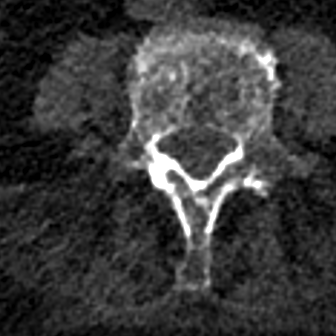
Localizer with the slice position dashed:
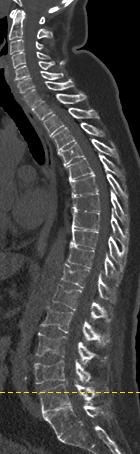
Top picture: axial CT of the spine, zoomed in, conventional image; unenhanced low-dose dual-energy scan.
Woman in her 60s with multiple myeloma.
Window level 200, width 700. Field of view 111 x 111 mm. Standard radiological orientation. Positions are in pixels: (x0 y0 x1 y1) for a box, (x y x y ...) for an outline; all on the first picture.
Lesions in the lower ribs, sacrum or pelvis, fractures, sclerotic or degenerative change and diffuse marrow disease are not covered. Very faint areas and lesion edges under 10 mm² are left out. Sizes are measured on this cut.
The slice passes through L4.
Vertebra: (115 35 300 289).
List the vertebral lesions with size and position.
10 x 9 mm osteolytic lesion, outline (153 84 157 85 159 92 166 89 169 92 165 108 159 111 153 111 141 104 144 90 150 89). Osteolytic lesion, 8 x 6 mm, outline (190 259 197 259 200 262 200 270 203 274 200 280 188 280 184 274 184 268). 20 x 14 mm osteolytic lesion, in 2 parts (size of the first), outline (231 78 236 78 237 99 225 100 215 110 213 120 203 125 196 125 187 110 187 102 192 96 188 87 191 87 194 92 199 92 210 81 219 81 222 86 225 86) and (205 59 223 74).
Total: three osteolytic lesions. Largest: 20 x 14 mm.